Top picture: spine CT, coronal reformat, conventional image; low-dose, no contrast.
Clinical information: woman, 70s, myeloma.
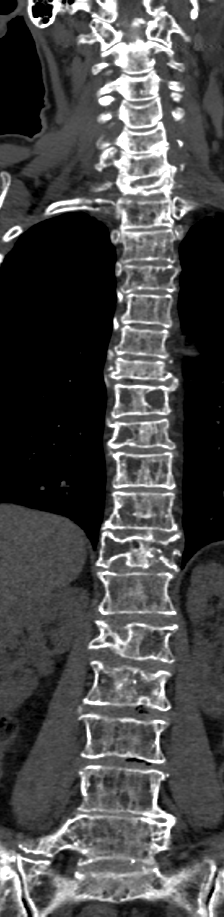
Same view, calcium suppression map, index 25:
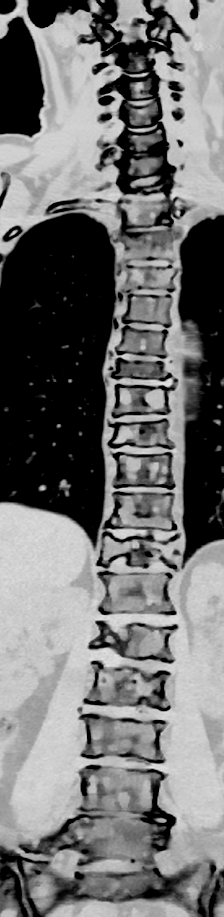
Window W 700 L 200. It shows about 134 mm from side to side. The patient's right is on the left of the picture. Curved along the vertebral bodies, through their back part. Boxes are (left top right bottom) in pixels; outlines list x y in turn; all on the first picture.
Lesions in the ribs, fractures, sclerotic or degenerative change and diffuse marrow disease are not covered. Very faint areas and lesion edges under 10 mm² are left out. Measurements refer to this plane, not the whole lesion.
Levels shown: C1 to L5.
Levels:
C1: (77 12 182 51); C2: (91 18 184 74); C3: (97 70 184 100); C4: (98 93 184 128); C5: (97 122 180 153); C6: (96 144 184 179); C7: (93 161 174 195); T1: (118 194 172 228); T2: (123 229 174 261); T3: (123 265 176 292); T4: (121 294 172 326); T5: (115 326 167 357); T6: (112 358 171 380); T7: (112 385 172 417); T8: (108 419 174 448); T9: (113 454 175 488); T10: (103 492 176 530); T11: (97 532 177 567); T12: (99 572 175 613); L1: (89 622 177 662); L2: (84 661 170 710); L3: (80 715 167 762); L4: (79 766 167 817); L5: (20 815 174 864)
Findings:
[{"label": "osteolytic lesion", "size": "6 x 4 mm", "location": "(148 49 154 57)"},
{"label": "osteolytic lesion", "size": "9 x 7 mm", "location": "(131 82 143 96)"},
{"label": "osteolytic lesion", "size": "6 x 4 mm", "location": "(142 164 150 173)"},
{"label": "osteolytic lesion", "size": "10 x 7 mm", "location": "(128 207 139 222)"},
{"label": "osteolytic lesion", "size": "5 x 5 mm", "location": "(164 249 172 257)"},
{"label": "osteolytic lesion", "size": "9 x 7 mm", "location": "(130 271 143 282)"},
{"label": "osteolytic lesion", "size": "12 x 8 mm", "location": "(153 270 173 284)"},
{"label": "osteolytic lesion", "size": "6 x 3 mm", "location": "(141 339 145 348)"},
{"label": "osteolytic lesion", "size": "15 x 12 mm", "location": "in 2 parts (size of the first), (145 389 164 410) and (120 388 130 406)"},
{"label": "osteolytic lesion", "size": "12 x 9 mm", "location": "(114 426 132 442)"},
{"label": "osteolytic lesion", "size": "7 x 2 mm", "location": "(151 434 154 444)"},
{"label": "osteolytic lesion", "size": "18 x 11 mm", "location": "(120 456 140 481)"},
{"label": "osteolytic lesion", "size": "11 x 6 mm", "location": "in 3 parts (size of the first), (149 463 158 479), (160 463 167 473) and (159 478 166 483)"},
{"label": "osteolytic lesion", "size": "17 x 10 mm", "location": "(118 497 135 524)"},
{"label": "osteolytic lesion", "size": "6 x 3 mm", "location": "(165 497 169 506)"},
{"label": "osteolytic lesion", "size": "16 x 12 mm", "location": "in 2 parts (size of the first), (103 538 125 559) and (151 542 174 561)"},
{"label": "osteolytic lesion", "size": "13 x 6 mm", "location": "(109 579 118 600)"},
{"label": "osteolytic lesion", "size": "8 x 6 mm", "location": "(146 594 157 604)"},
{"label": "osteolytic lesion", "size": "5 x 3 mm", "location": "(106 636 114 641)"},
{"label": "osteolytic lesion", "size": "18 x 13 mm", "location": "(139 631 163 655)"},
{"label": "osteolytic lesion", "size": "17 x 8 mm", "location": "(99 671 112 699)"},
{"label": "osteolytic lesion", "size": "17 x 12 mm", "location": "outline (135 673 139 673 141 678 145 682 151 684 152 688 149 694 135 694 136 689 133 686 125 688 125 685 135 685 137 683 135 679 131 679 131 676 133 676)"},
{"label": "osteolytic lesion", "size": "14 x 8 mm", "location": "in 4 parts (size of the first), (89 718 102 739), (142 727 154 743), (115 723 128 737) and (109 745 115 750)"},
{"label": "osteolytic lesion", "size": "20 x 8 mm", "location": "in 4 parts (size of the first), (139 778 151 810), (102 776 120 789), (117 792 128 807) and (87 775 96 792)"},
{"label": "osteolytic lesion", "size": "6 x 3 mm", "location": "(76 830 82 838)"}]